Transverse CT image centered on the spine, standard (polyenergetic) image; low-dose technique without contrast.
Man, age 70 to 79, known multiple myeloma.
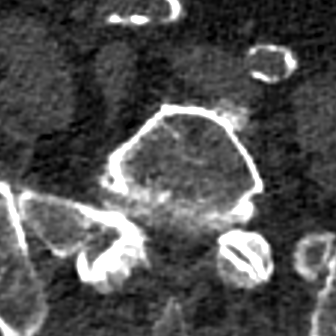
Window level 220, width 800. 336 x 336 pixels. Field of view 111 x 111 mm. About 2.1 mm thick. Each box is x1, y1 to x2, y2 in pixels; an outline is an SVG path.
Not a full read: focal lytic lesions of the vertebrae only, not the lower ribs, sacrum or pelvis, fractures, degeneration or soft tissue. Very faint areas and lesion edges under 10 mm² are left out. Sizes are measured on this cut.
Region: lumbar spine.
Vertebra: x1=102 y1=105 x2=261 y2=287.
Recorded lesions:
[{"label": "focal lytic lesion", "size": "8 by 6 mm", "location": "x1=185 y1=118 x2=204 y2=139"}]